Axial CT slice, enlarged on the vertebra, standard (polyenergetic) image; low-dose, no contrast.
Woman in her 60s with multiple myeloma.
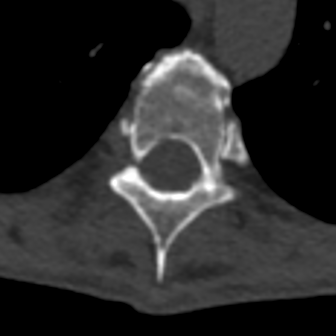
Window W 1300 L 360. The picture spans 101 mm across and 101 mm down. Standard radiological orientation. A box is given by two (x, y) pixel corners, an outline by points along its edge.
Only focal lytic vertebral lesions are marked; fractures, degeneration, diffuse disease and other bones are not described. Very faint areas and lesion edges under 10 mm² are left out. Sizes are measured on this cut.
Thoracic spine.
Levels in the slice: T4 and T5.
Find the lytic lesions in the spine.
No lytic lesion is recorded on this cut.